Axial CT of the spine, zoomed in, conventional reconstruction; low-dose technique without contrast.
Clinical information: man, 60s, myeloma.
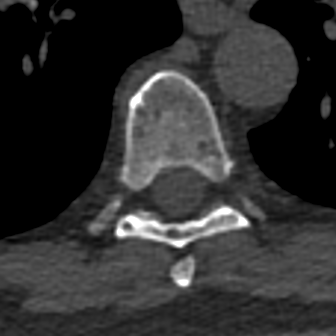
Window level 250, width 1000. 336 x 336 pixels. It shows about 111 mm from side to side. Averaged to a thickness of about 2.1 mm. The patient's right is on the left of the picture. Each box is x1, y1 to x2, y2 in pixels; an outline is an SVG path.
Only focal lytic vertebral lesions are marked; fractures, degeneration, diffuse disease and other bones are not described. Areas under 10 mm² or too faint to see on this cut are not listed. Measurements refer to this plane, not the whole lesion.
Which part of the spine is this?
Thoracic spine.
The vertebra's cross-section is at x1=117 y1=70 x2=246 y2=247.
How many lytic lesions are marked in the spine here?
One focal lytic lesion.
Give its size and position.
8 mm focal lytic lesion, at x1=197 y1=141 x2=220 y2=158.